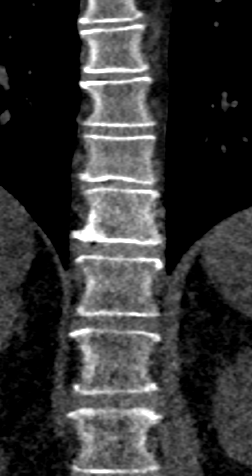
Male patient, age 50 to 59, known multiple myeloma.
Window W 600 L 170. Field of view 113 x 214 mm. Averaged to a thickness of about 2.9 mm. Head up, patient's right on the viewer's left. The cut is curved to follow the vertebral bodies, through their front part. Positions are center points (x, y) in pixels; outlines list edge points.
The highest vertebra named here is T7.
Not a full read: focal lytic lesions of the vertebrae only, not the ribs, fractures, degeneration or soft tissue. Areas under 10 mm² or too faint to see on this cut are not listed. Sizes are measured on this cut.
Coronal CT reformat of the spine, conventional reconstruction; low-dose technique without contrast.
Vertebrae in view: T7 to L2.
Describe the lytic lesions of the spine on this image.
Focal osteolytic lesion, 12 x 8 mm, at center (117, 57); mean about 100 HU.
In all, one focal osteolytic lesion on this image.